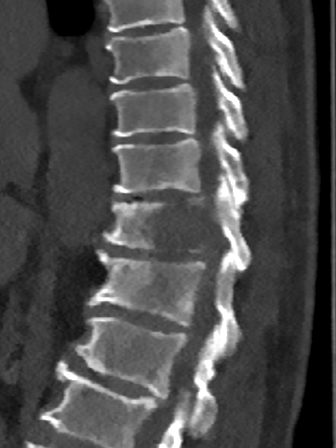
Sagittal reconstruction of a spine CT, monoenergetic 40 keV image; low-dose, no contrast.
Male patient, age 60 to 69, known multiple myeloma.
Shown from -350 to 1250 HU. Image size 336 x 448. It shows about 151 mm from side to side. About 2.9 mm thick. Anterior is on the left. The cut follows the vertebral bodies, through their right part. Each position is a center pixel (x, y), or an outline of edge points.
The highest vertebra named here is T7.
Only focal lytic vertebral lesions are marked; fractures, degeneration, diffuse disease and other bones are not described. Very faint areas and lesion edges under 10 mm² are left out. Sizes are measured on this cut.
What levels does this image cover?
The image shows T7 to L2.
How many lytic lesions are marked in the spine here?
One lytic lesion.
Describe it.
27 by 20 mm lytic lesion, outline (178, 203) (184, 203) (188, 208) (195, 207) (192, 226) (197, 247) (156, 247) (153, 243) (154, 234) (150, 231) (147, 235) (142, 233) (143, 229) (148, 231) (151, 228) (146, 220) (147, 217) (158, 209).